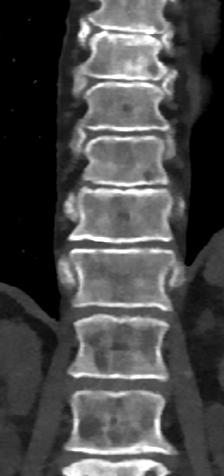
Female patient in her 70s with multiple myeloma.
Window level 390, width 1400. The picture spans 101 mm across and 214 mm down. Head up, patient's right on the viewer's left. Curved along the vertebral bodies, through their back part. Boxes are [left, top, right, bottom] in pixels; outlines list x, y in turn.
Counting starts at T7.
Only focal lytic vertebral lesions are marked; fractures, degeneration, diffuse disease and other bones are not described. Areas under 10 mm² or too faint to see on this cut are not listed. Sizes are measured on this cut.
Spine CT, coronal reformat, 40 keV virtual monoenergetic image; unenhanced low-dose dual-energy scan.
Levels shown: T7 to L3.
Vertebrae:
T7: [89, 0, 166, 32]; T8: [82, 33, 164, 78]; T9: [81, 83, 168, 130]; T10: [82, 137, 166, 185]; T11: [69, 189, 171, 242]; T12: [69, 250, 175, 310]; L1: [67, 316, 168, 379]; L2: [65, 390, 172, 454]; L3: [63, 459, 167, 475]
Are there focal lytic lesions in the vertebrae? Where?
| Finding | Size | Location |
|---|---|---|
| focal lytic lesion | 5 by 4 mm | [147, 65, 157, 74] |
| focal lytic lesion | 5 by 4 mm | [143, 171, 153, 180] |
| focal lytic lesion | 10 by 5 mm | [95, 351, 107, 369] |
| focal lytic lesion | 15 by 12 mm | seen as 2 separate areas, of which the first was measured, [78, 415, 103, 446] and [110, 428, 120, 443] |